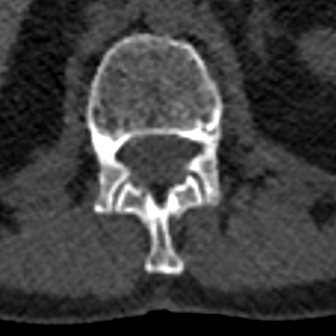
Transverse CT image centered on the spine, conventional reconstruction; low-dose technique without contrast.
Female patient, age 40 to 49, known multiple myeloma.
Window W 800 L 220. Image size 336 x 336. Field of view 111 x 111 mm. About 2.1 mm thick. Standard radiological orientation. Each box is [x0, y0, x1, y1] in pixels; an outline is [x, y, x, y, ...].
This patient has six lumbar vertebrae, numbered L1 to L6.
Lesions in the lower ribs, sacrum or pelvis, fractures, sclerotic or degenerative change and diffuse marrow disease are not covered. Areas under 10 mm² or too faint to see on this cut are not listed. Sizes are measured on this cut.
Region: lumbar spine.
Findings:
4 mm focal lytic lesion, at [106, 117, 117, 127]. Focal lytic lesion, 7 mm, at [107, 66, 125, 83]. 5 mm focal lytic lesion, at [145, 112, 156, 127].
Total: three focal lytic lesions. Largest: 7 mm.